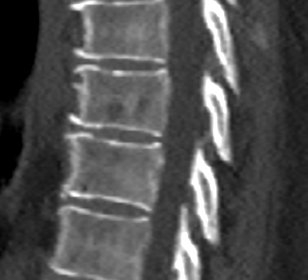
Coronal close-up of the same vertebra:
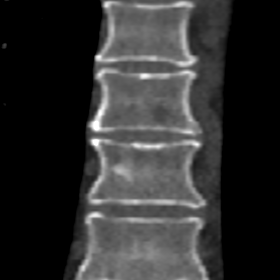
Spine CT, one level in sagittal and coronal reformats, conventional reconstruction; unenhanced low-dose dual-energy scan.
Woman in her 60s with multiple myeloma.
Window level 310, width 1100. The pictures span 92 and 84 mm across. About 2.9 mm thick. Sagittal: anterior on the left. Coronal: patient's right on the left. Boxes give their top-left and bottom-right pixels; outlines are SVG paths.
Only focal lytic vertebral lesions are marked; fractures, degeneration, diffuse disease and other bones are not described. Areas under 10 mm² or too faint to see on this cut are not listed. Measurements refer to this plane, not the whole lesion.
Region: thoracic spine.
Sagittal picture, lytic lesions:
- Focal osteolytic lesion, 6 mm, at x1=106 y1=103 x2=122 y2=119.
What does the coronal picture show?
- Focal osteolytic lesion, 6 mm, at x1=153 y1=106 x2=171 y2=122.
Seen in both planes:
Sagittal x1=106 y1=103 x2=122 y2=119 matches coronal x1=153 y1=106 x2=171 y2=122; AP 5 mm, transverse 6 mm, craniocaudal 5 mm.